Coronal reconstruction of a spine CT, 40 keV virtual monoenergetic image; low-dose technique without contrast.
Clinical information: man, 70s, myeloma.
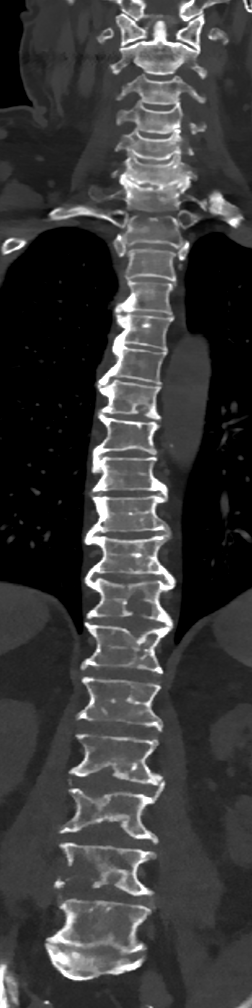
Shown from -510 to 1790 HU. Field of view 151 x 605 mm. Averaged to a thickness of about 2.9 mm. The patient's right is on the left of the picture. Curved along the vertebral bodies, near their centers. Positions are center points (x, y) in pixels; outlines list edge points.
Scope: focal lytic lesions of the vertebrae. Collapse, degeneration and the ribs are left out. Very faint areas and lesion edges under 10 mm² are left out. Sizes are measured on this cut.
Levels shown: C1 to L5.
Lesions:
Osteolytic lesion, 12 x 3 mm, at center (165, 56). Osteolytic lesion, 7 x 4 mm, at center (140, 113). 6 x 4 mm osteolytic lesion, at center (144, 149). Osteolytic lesion, 8 x 6 mm, at center (168, 224). 6 x 4 mm osteolytic lesion, at center (173, 239). Osteolytic lesion, 17 x 14 mm, at center (138, 603). 13 x 8 mm osteolytic lesion, at center (87, 812). Osteolytic lesion, 23 x 15 mm, in 2 parts (size of the first), center (84, 867) and center (119, 860).
Total: eight osteolytic lesions. The largest measures 23 x 15 mm.